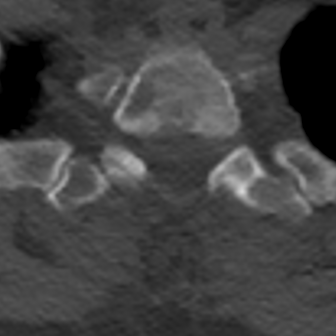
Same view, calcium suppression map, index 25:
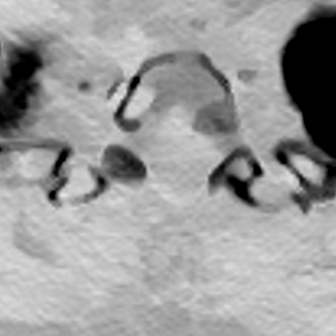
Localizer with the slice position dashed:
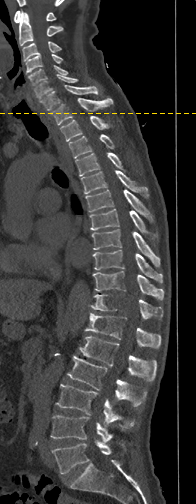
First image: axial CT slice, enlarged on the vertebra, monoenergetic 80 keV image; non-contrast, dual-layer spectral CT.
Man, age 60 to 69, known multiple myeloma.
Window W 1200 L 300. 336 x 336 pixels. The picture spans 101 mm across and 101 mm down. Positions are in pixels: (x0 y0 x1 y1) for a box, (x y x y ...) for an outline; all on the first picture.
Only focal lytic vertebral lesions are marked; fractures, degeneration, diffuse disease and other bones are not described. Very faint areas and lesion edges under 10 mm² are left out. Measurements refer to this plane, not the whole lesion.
Levels in the slice: T1 and T2.
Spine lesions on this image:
| Finding | Size | Location |
|---|---|---|
| osteolytic lesion | 12 mm | (127 80 157 115) |